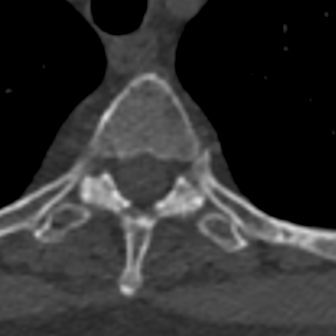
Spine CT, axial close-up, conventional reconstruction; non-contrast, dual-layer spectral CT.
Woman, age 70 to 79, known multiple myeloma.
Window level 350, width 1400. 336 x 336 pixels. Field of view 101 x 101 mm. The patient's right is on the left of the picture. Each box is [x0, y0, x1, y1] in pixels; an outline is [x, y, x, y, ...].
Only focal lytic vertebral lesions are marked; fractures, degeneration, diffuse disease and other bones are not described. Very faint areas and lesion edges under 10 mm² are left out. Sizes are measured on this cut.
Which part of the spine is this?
Thoracic spine.
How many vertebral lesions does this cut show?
One lytic lesion.
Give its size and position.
- Lytic lesion, 5 mm, at [164, 107, 180, 118].